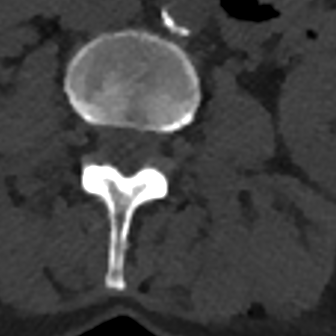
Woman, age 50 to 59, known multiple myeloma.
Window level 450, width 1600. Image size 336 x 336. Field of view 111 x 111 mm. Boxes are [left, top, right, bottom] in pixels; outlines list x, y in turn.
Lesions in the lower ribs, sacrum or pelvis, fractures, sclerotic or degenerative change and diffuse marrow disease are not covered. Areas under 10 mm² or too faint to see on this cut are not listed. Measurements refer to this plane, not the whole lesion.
Spine CT, axial close-up, monoenergetic 40 keV image; unenhanced low-dose dual-energy scan.
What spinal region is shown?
Lumbar spine.
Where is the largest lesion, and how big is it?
No lytic lesion is recorded on this cut.